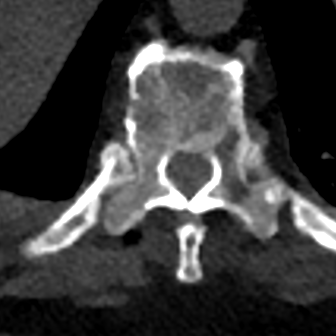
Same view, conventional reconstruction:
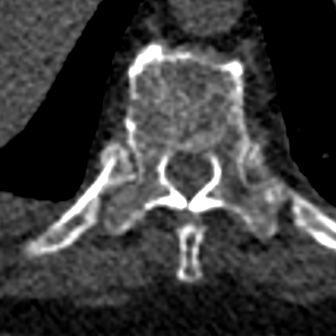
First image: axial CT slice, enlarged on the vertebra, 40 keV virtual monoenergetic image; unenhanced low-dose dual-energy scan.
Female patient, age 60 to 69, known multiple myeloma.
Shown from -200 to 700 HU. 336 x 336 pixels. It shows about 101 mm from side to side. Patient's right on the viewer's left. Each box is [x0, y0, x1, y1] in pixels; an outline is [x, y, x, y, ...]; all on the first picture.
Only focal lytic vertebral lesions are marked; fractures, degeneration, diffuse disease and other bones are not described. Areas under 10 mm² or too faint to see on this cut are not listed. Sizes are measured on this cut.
Thoracic spine.
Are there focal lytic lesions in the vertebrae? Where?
| Label | Size on this cut | Position |
|---|---|---|
| focal lytic lesion | 18 x 10 mm | seen as 3 separate areas, of which the first was measured, outline [178, 62, 194, 62, 217, 72, 220, 78, 212, 80, 200, 95, 187, 95, 172, 80, 161, 75, 162, 65], outline [140, 100, 146, 105, 150, 104, 150, 112, 163, 114, 154, 119, 152, 127, 141, 127, 134, 118, 138, 110, 136, 104] and [136, 78, 147, 95] |
| focal lytic lesion | 12 x 6 mm | outline [229, 128, 233, 129, 239, 138, 231, 153, 233, 162, 225, 166, 215, 154, 215, 148] |